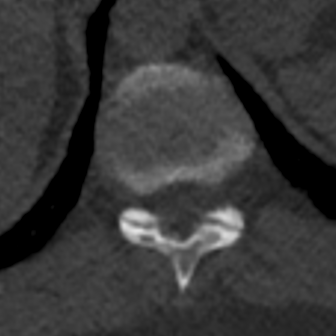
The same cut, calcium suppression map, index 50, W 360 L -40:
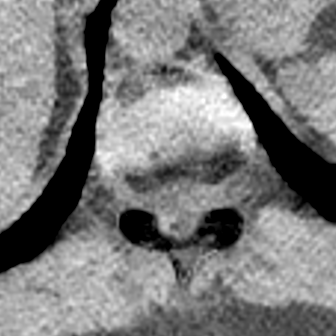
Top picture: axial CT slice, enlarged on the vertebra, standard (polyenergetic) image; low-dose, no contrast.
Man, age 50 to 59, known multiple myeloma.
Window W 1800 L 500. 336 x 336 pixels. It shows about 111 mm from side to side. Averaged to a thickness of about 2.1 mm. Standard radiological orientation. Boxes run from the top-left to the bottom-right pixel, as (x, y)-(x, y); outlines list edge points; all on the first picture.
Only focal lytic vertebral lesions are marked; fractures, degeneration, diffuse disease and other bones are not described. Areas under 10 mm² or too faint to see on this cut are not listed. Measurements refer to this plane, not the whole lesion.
The slice lies in the thoracic spine.
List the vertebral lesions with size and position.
No lytic lesion was outlined on this cut.